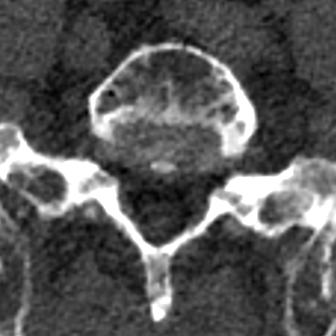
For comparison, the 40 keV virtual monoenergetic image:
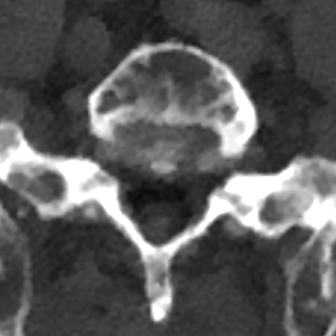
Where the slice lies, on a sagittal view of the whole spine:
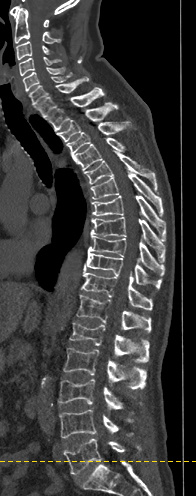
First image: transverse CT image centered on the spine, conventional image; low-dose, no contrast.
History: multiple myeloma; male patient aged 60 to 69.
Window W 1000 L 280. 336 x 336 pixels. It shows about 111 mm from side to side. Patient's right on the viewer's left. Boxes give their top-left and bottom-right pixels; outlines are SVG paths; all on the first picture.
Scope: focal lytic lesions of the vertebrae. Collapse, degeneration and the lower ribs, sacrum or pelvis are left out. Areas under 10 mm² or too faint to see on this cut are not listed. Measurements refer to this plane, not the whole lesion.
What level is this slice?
Level: L5.
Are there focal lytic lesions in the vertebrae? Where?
25 x 12 mm focal lytic lesion, in 3 parts (size of the first), x1=133 y1=50 x2=209 y2=90, x1=101 y1=91 x2=120 y2=110 and x1=204 y1=85 x2=218 y2=103.